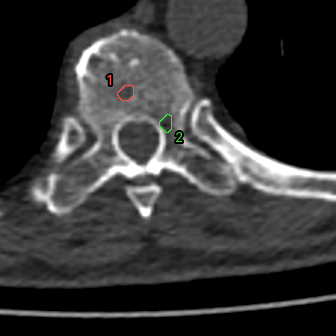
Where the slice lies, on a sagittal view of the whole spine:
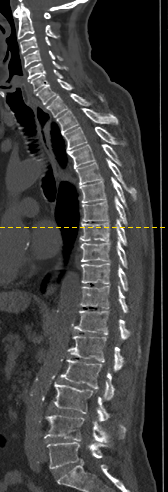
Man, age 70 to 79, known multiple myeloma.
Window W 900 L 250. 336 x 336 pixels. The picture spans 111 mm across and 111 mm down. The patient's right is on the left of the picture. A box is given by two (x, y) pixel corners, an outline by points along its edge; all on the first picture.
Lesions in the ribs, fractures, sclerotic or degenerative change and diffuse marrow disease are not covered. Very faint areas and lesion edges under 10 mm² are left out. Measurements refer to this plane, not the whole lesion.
First image: axial CT of the spine, zoomed in, conventional reconstruction; non-contrast, dual-layer spectral CT.
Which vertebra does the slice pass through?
Levels in the slice: T7 and T8.
The vertebra's cross-section is at (41, 29)-(236, 215).
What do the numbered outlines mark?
1. 5 mm focal osteolytic lesion, at (118, 86)-(132, 99).
2. 5 mm focal osteolytic lesion, at (160, 115)-(170, 131).